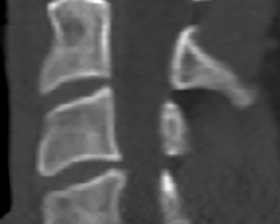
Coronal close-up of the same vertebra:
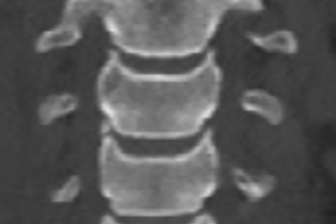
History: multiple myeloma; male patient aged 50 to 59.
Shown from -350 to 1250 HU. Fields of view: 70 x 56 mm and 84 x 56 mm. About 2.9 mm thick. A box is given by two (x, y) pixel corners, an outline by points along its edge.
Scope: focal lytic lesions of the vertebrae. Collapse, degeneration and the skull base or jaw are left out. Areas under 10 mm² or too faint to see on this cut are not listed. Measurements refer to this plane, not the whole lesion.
Two enlarged CT reformats of a vertebra, sagittal then coronal, standard (polyenergetic) image; low-dose technique without contrast.
Region: cervical spine.
Centered on C3. Also in view: C2 and C4.
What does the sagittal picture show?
No lytic lesion is recorded on this cut.
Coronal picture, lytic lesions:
No lytic lesion was outlined on this cut.